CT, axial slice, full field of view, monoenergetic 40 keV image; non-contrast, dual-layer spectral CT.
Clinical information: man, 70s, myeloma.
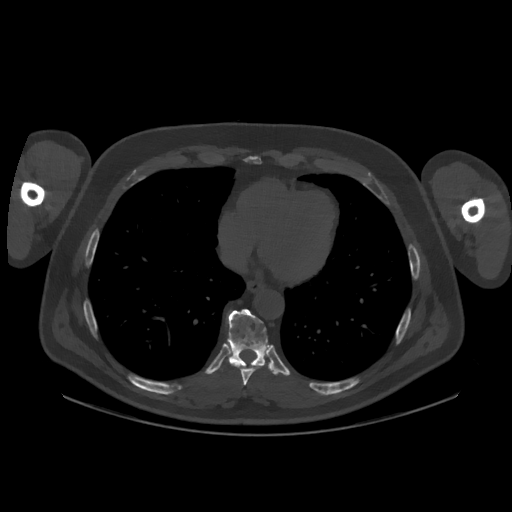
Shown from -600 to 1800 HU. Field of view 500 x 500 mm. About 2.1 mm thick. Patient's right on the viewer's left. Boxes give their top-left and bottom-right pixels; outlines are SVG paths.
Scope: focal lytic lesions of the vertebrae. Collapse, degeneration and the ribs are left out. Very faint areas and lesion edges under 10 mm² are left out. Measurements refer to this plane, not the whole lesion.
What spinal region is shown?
Region: thoracic spine.
Levels in the slice: T9 and T10.
Vertebra: x1=227 y1=310 x2=267 y2=365.
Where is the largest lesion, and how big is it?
- 15 x 9 mm focal osteolytic lesion, in 2 parts (size of the first), x1=255 y1=324 x2=263 y2=337 and x1=250 y1=323 x2=255 y2=330.